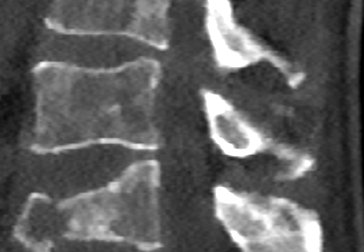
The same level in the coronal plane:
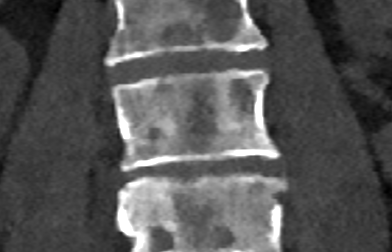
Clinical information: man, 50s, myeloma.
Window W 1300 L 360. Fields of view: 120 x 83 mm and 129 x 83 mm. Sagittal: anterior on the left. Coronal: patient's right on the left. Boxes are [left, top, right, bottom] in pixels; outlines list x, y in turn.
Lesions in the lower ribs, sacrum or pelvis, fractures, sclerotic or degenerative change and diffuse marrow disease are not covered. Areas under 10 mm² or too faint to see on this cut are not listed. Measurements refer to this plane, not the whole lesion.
Spine CT, one level in sagittal and coronal reformats, virtual monoenergetic reconstruction at 40 keV; low-dose technique without contrast.
Lumbar spine.
Centered on L3. Also in view: L2 and L4.
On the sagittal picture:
| Finding | Size | Location |
|---|---|---|
| lytic lesion | 17 x 8 mm | [115, 85, 148, 134] |
| lytic lesion | 15 x 12 mm | [23, 202, 67, 241] |
| lytic lesion | 18 x 14 mm | seen as 2 separate areas, of which the first was measured, outline [135, 190, 137, 191, 135, 212, 151, 218, 146, 234, 151, 236, 152, 241, 118, 235, 110, 229, 112, 221, 119, 220, 128, 213, 124, 199] and [138, 182, 151, 202] |
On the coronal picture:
| Finding | Size | Location |
|---|---|---|
| lytic lesion | 12 x 7 mm | [160, 24, 195, 45] |
| lytic lesion | partly visible | [206, 0, 241, 40] |
| lytic lesion | 4 x 4 mm | [148, 128, 159, 139] |
| lytic lesion | 19 x 10 mm | [185, 90, 215, 146] |
| lytic lesion | 13 x 7 mm | [230, 79, 254, 114] |
| lytic lesion | partly visible | seen as 2 separate areas, outline [179, 191, 186, 194, 194, 214, 196, 206, 201, 211, 205, 205, 214, 210, 214, 214, 206, 220, 206, 226, 211, 229, 215, 226, 224, 226, 237, 240, 225, 247, 214, 249, 207, 246, 205, 239, 203, 251, 189, 244, 188, 238, 193, 233, 193, 227, 190, 225, 180, 230, 179, 213, 174, 208, 174, 194] and [148, 225, 173, 251] |
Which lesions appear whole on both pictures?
Sagittal [115, 85, 148, 134] matches coronal [185, 90, 215, 146]; AP 11 mm, transverse 10 mm, craniocaudal 19 mm.